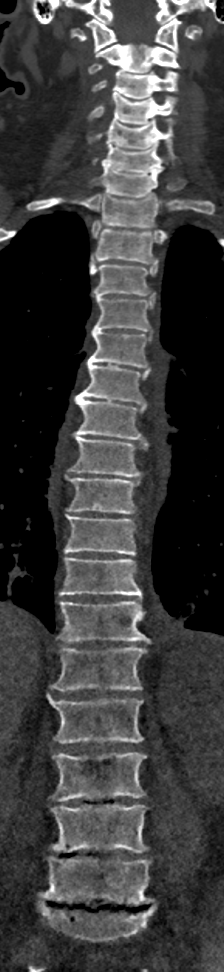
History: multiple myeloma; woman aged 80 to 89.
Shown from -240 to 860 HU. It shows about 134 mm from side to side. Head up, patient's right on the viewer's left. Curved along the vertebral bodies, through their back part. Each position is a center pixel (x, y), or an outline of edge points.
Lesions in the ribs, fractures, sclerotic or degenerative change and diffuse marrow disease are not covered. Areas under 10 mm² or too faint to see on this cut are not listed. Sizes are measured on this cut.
Coronal reconstruction of a spine CT, conventional image; unenhanced low-dose dual-energy scan.
The image shows C1 to L5.
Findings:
Focal osteolytic lesion, 5 by 4 mm, at center (82, 485). Focal osteolytic lesion, 19 by 12 mm, outline (104, 759) (110, 759) (110, 764) (102, 765) (99, 768) (99, 772) (101, 775) (99, 778) (97, 777) (97, 774) (95, 772) (82, 773) (83, 766) (80, 764) (81, 762) (87, 760) (101, 762).
Total: two focal osteolytic lesions. The largest measures 19 by 12 mm.